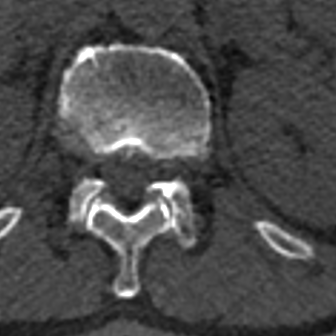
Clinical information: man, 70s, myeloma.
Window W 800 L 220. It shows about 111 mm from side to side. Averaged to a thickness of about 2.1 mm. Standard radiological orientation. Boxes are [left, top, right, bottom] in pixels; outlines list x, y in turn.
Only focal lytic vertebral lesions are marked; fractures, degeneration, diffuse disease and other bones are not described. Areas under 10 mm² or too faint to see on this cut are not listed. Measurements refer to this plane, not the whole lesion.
Transverse CT image centered on the spine, conventional reconstruction; unenhanced low-dose dual-energy scan.
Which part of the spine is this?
Thoracic and lumbar spine.
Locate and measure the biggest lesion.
No lytic lesion was outlined on this cut.